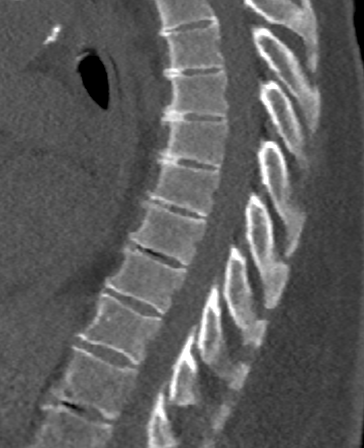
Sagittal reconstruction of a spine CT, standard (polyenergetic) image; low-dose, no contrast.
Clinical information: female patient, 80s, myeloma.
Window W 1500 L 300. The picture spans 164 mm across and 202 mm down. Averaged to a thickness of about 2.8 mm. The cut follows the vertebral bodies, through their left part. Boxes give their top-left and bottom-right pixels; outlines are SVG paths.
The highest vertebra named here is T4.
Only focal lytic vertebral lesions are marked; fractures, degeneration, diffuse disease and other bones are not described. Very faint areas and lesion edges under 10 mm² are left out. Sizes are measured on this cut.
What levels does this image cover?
The image shows T4 to L1.
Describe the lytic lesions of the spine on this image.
No lytic lesion is recorded on this cut.